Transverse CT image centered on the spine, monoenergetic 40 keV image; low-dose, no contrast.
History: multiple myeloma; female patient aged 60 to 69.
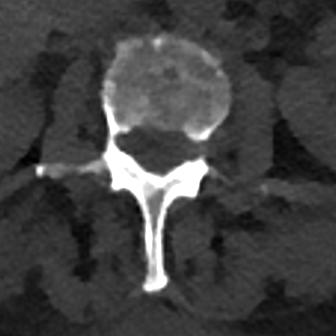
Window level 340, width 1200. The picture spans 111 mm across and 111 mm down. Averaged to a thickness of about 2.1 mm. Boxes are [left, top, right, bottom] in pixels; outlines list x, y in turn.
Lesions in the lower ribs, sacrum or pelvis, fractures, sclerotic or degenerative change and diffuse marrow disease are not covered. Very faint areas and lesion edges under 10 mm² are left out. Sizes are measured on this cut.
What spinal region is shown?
Region: lumbar spine.
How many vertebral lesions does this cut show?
Two osteolytic lesions.
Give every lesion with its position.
Osteolytic lesion, 5 mm, at [164, 67, 177, 80].
Osteolytic lesion, 8 mm, at [193, 63, 215, 79].